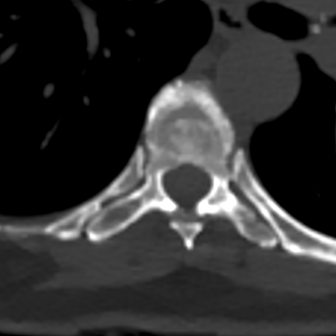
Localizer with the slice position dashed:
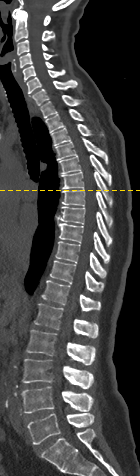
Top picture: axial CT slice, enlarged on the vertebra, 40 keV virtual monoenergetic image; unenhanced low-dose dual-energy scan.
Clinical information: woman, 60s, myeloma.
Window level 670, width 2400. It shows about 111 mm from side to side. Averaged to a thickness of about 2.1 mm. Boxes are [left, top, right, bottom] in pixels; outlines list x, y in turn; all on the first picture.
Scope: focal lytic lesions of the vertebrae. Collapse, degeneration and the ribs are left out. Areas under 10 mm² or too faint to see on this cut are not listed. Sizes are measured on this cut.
The slice cuts parts of T6 and T7.
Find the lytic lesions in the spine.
No focal lytic lesion is marked on this image.